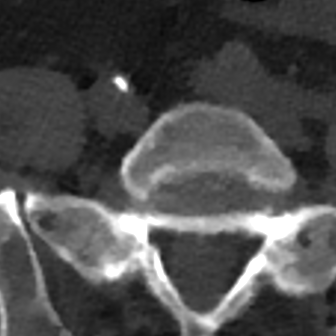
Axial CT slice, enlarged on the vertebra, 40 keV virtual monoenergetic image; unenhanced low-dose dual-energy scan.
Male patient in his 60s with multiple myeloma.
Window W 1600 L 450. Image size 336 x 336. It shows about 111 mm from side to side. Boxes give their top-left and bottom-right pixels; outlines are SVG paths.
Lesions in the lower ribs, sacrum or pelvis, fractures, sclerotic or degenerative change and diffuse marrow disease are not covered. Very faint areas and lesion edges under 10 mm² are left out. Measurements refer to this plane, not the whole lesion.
Region: lumbar spine.
Vertebra: x1=119 y1=104 x2=295 y2=198.
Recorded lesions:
No lytic lesion is recorded on this cut.